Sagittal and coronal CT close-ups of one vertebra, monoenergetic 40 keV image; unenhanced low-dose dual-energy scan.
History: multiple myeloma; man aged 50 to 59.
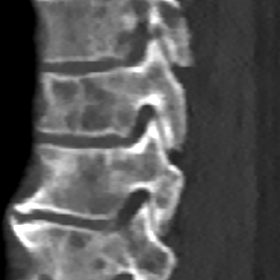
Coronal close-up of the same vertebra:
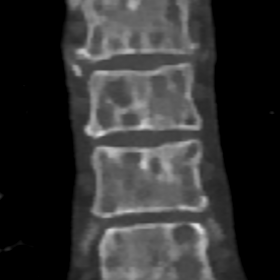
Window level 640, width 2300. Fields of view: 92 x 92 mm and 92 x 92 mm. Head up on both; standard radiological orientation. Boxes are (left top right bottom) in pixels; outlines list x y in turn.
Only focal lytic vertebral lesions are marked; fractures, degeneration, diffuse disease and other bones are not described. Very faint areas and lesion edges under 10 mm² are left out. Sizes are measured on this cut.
The pictures show the thoracic spine.
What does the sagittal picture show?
Focal osteolytic lesion, 6 by 4 mm, at (118 31 133 44). 8 by 6 mm focal osteolytic lesion, at (53 82 75 100). Focal osteolytic lesion, 18 by 14 mm, outline (81 80 89 80 95 87 105 91 110 98 105 108 108 124 102 129 89 130 80 124 71 129 65 120 65 116 70 113 75 113 78 118 81 117 87 105 98 103 91 93 85 92 85 86). Focal osteolytic lesion, 10 by 8 mm, at (88 189 117 213). Focal osteolytic lesion, 6 by 5 mm, at (70 232 86 248).
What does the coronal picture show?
9 by 4 mm focal osteolytic lesion, at (90 28 101 53). 5 by 3 mm focal osteolytic lesion, at (132 34 140 47). Focal osteolytic lesion, 5 by 4 mm, at (149 32 163 46). Focal osteolytic lesion, partly shown, at (167 0 181 26). Focal osteolytic lesion, 17 by 10 mm, outline (121 78 125 81 125 90 131 100 126 106 121 106 115 104 108 96 104 98 113 116 110 125 105 128 96 117 99 99 109 82). Focal osteolytic lesion, 5 by 4 mm, at (123 113 137 124). 7 by 5 mm focal osteolytic lesion, at (150 76 166 96). 7 by 4 mm focal osteolytic lesion, at (173 71 184 90). Focal osteolytic lesion, 9 by 5 mm, at (102 187 116 211). 7 by 4 mm focal osteolytic lesion, in 5 parts (size of the first), (179 167 193 186), (184 189 198 202), (150 158 160 173), (185 144 196 158) and (138 191 148 200). Focal osteolytic lesion, partly shown, in 2 parts, (171 251 201 279) and (173 224 194 244).
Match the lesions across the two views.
Sagittal (118 31 133 44) matches coronal (90 28 101 53); AP 5 mm, transverse 4 mm, craniocaudal 8 mm.
Sagittal (53 82 75 100) matches coronal (123 113 137 124); AP 7 mm, transverse 5 mm, craniocaudal 6 mm.
Sagittal (65 80 110 130) matches coronal (96 78 131 128); AP 15 mm, transverse 12 mm, craniocaudal 17 mm.
The lesion at (88 189 117 213) (sagittal) is the one at (102 187 116 211) (coronal): 10 mm front to back, 5 mm side to side, 8 mm tall.